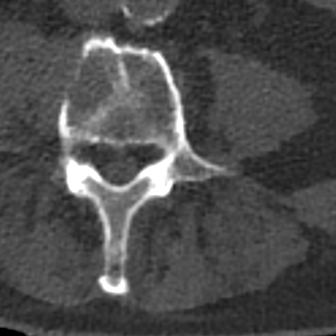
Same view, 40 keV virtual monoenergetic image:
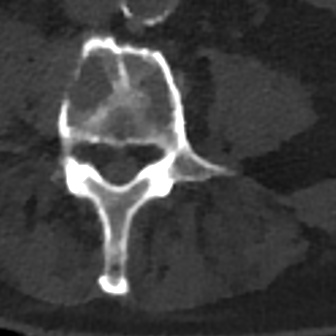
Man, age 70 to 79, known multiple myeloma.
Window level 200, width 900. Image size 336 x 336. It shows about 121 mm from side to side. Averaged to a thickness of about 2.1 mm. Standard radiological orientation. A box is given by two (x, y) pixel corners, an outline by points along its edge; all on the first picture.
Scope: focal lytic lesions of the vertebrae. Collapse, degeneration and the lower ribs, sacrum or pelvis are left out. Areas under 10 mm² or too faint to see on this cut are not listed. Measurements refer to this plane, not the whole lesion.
Top picture: transverse CT image centered on the spine, monoenergetic 80 keV image; unenhanced low-dose dual-energy scan.
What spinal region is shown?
Lumbar spine.
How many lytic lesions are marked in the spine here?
One focal lytic lesion.
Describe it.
Focal lytic lesion, 26 x 15 mm, seen as 2 separate areas, of which the first was measured, (67, 56)-(112, 123) and (139, 62)-(172, 126).